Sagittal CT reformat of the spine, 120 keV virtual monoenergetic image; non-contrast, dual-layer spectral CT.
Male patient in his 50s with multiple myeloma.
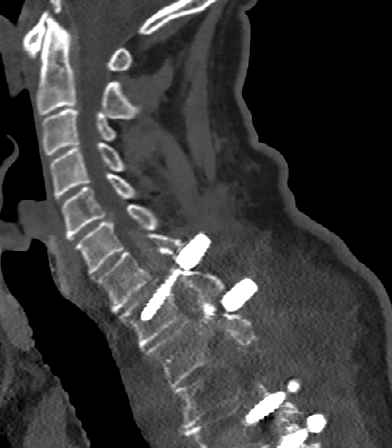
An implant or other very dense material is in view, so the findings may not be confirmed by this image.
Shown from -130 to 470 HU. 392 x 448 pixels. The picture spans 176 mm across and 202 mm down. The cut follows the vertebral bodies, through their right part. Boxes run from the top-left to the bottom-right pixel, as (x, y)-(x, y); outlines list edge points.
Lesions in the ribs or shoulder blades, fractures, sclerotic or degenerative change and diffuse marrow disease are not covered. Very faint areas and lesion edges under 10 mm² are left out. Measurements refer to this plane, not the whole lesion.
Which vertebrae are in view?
Levels shown: C1 to T4.
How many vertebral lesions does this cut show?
One focal osteolytic lesion.
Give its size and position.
- 8 mm focal osteolytic lesion, at (78, 199)-(88, 214).